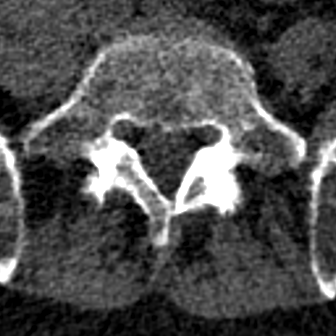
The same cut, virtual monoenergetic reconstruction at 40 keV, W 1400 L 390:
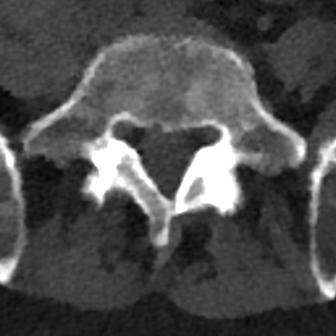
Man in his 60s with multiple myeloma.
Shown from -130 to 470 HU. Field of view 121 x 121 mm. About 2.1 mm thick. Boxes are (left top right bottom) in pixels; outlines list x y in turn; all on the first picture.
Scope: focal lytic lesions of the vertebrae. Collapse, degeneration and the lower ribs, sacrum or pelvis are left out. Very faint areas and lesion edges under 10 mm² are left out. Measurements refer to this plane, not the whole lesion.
First image: transverse CT image centered on the spine, conventional reconstruction; low-dose, no contrast.
Lumbar spine.
Vertebra: (24 38 306 244).
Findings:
[{"label": "focal osteolytic lesion", "size": "7 x 4 mm", "location": "(97 83 112 96)"},
{"label": "focal osteolytic lesion", "size": "15 x 7 mm", "location": "(147 99 187 118)"}]